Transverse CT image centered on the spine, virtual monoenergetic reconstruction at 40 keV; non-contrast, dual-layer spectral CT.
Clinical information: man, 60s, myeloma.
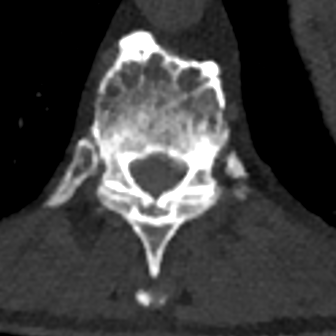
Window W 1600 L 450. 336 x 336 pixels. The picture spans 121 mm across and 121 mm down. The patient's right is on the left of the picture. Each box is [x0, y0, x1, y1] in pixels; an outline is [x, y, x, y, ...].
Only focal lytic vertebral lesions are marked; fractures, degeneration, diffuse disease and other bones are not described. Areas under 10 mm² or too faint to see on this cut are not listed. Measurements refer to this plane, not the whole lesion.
Thoracic spine.
Vertebra: [92, 32, 229, 207].
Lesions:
Osteolytic lesion, 18 mm, in 3 parts (size of the first), outline [154, 53, 161, 56, 159, 65, 167, 71, 170, 77, 169, 81, 164, 79, 154, 81, 147, 79, 142, 74, 137, 79, 136, 85, 128, 87, 122, 81, 120, 73, 128, 74, 132, 64, 147, 64], [177, 68, 199, 90] and [100, 84, 120, 109].
Summary: one osteolytic lesion.